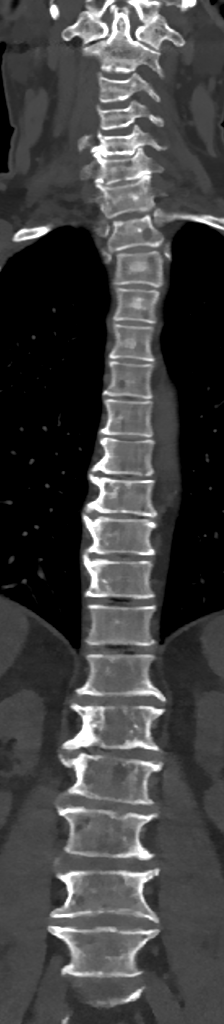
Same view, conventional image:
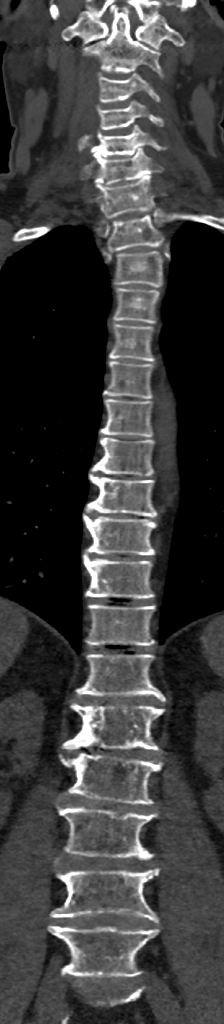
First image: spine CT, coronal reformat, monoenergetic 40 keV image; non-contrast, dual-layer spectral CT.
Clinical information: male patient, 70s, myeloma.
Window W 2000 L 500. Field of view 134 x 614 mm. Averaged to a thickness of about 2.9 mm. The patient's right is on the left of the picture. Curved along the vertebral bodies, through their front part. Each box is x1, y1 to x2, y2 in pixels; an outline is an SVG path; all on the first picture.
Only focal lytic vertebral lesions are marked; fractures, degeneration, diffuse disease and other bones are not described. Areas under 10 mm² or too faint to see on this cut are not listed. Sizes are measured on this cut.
The image shows C1 to L5.
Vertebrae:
C1: x1=63 y1=12 x2=184 y2=48; C2: x1=84 y1=11 x2=163 y2=76; C3: x1=98 y1=73 x2=160 y2=102; C4: x1=97 y1=101 x2=163 y2=129; C5: x1=78 y1=126 x2=163 y2=156; C6: x1=81 y1=149 x2=163 y2=184; C7: x1=96 y1=175 x2=153 y2=217; T1: x1=107 y1=215 x2=163 y2=251; T2: x1=114 y1=251 x2=163 y2=286; T3: x1=113 y1=289 x2=158 y2=322; T4: x1=109 y1=324 x2=153 y2=361; T5: x1=104 y1=362 x2=153 y2=398; T6: x1=100 y1=400 x2=152 y2=436; T7: x1=92 y1=437 x2=153 y2=475; T8: x1=86 y1=475 x2=156 y2=516; T9: x1=82 y1=515 x2=155 y2=554; T10: x1=84 y1=555 x2=154 y2=597; T11: x1=86 y1=605 x2=154 y2=644; T12: x1=76 y1=654 x2=164 y2=700; L1: x1=63 y1=704 x2=163 y2=749; L2: x1=62 y1=754 x2=161 y2=803; L3: x1=58 y1=808 x2=156 y2=858; L4: x1=50 y1=869 x2=158 y2=921; L5: x1=48 y1=927 x2=158 y2=975
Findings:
5 mm lytic lesion, at x1=125 y1=161 x2=132 y2=166.
8 mm lytic lesion, at x1=142 y1=228 x2=151 y2=239.
6 mm lytic lesion, at x1=119 y1=380 x2=124 y2=388.
14 mm lytic lesion, at x1=111 y1=762 x2=127 y2=784.
5 mm lytic lesion, in 2 parts (size of the first), x1=75 y1=824 x2=81 y2=830 and x1=83 y1=817 x2=89 y2=824.
6 mm lytic lesion, at x1=76 y1=896 x2=83 y2=905.